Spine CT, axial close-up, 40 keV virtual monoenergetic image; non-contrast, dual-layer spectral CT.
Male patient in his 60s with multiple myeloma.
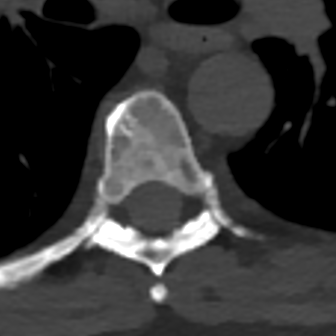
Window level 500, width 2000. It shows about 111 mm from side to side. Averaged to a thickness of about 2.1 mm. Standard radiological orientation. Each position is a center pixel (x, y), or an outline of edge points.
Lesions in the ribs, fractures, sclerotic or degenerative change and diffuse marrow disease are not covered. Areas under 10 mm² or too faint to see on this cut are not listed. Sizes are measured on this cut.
Thoracic spine.
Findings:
Focal lytic lesion, 9 by 5 mm, at center (119, 148).
Summary: one focal lytic lesion.